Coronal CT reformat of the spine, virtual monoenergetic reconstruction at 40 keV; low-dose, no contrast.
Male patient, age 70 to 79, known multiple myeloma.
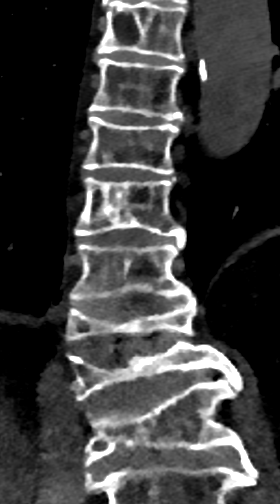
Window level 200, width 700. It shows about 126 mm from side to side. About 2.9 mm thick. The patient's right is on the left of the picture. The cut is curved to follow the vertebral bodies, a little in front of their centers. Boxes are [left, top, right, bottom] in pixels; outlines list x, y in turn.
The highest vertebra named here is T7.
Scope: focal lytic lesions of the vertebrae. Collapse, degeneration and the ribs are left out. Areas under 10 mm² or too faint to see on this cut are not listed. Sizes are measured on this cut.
The image shows T7 to L3.
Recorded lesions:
Focal lytic lesion, 1.8 x 1.1 cm, seen as 2 separate areas, of which the first was measured, [111, 11, 138, 44] and outline [156, 15, 160, 16, 158, 39, 160, 41, 166, 39, 167, 41, 163, 44, 164, 49, 161, 48, 162, 43, 158, 43, 152, 47, 148, 39, 148, 28]. 1.9 x 1.2 cm focal lytic lesion, seen as 2 separate areas, of which the first was measured, [107, 65, 134, 103] and [151, 76, 169, 103]. 2.3 x 0.9 cm focal lytic lesion, at [113, 144, 162, 166]. 1.0 x 0.4 cm focal lytic lesion, seen as 2 separate areas, of which the first was measured, [92, 189, 101, 211] and [92, 221, 108, 228]. 1.8 x 1.4 cm focal lytic lesion, seen as 2 separate areas, of which the first was measured, outline [155, 197, 162, 198, 162, 216, 171, 224, 167, 231, 163, 231, 157, 225, 160, 223, 159, 221, 155, 220, 152, 223, 149, 223, 133, 213, 136, 210, 151, 212] and [129, 187, 149, 202]. Focal lytic lesion, 0.7 x 0.5 cm, at [90, 258, 101, 272]. Focal lytic lesion, 1.6 x 1.2 cm, at [128, 256, 162, 281]. 0.5 x 0.4 cm focal lytic lesion, at [79, 323, 88, 331]. Focal lytic lesion, 0.7 x 0.4 cm, at [76, 365, 88, 376]. Focal lytic lesion, 0.6 x 0.4 cm, at [93, 441, 106, 450]. Focal lytic lesion, 0.6 x 0.4 cm, at [121, 426, 134, 435]. Focal lytic lesion, 1.5 x 1.1 cm, seen as 3 separate areas, of which the first was measured, outline [193, 393, 196, 394, 199, 402, 199, 405, 194, 407, 195, 413, 193, 415, 199, 419, 198, 425, 196, 425, 189, 413, 184, 410, 176, 409, 176, 405, 179, 401], [151, 418, 169, 437] and [183, 428, 189, 439]. Focal lytic lesion, partly visible, seen as 3 separate areas, [157, 479, 214, 503], [115, 481, 149, 503] and [206, 476, 221, 491].
In all, 13 focal lytic lesions on this image.